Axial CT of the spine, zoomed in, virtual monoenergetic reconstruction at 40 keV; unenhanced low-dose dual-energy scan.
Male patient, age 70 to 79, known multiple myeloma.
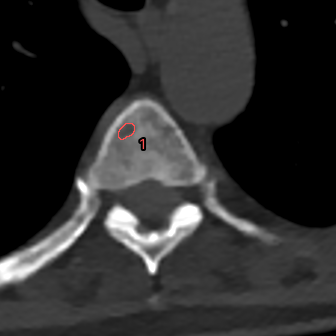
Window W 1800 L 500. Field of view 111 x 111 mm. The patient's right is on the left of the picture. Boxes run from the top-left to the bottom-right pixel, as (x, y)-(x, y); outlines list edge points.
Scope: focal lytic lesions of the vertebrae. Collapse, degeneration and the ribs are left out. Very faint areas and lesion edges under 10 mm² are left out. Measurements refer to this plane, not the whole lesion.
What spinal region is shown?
Thoracic spine.
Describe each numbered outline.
1. 6 mm lytic lesion, at (119, 124)-(133, 138).